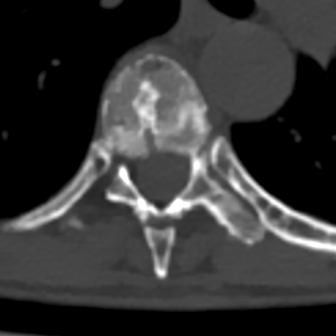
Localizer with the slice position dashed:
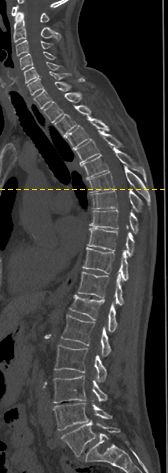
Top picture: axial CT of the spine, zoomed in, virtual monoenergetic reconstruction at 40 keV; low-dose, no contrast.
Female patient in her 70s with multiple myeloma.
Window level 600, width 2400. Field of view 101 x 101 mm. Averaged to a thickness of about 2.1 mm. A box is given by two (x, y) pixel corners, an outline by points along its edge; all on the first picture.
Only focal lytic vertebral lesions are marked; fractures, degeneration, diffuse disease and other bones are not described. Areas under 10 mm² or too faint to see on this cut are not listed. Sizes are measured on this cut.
Levels in the slice: T6 and T7.
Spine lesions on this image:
- Focal lytic lesion, 0.6 x 0.4 cm, at (143, 59)-(161, 72).